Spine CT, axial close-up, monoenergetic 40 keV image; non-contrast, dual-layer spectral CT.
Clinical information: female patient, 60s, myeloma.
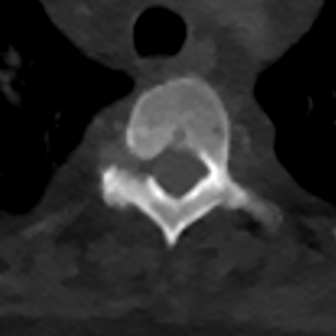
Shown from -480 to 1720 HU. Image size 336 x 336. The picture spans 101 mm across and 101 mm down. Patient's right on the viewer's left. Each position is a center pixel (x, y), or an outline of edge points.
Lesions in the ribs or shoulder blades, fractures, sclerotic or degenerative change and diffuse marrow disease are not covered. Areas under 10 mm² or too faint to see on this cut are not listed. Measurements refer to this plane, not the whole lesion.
The slice lies in the thoracic spine.
Recorded lesions:
No lytic lesion is recorded on this cut.